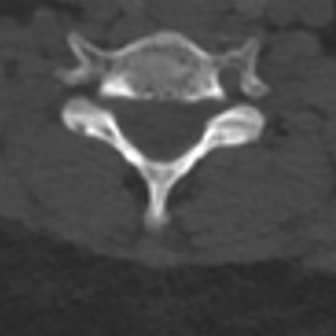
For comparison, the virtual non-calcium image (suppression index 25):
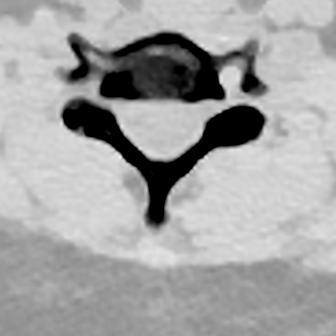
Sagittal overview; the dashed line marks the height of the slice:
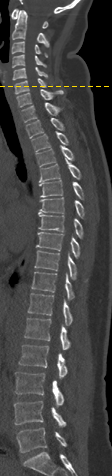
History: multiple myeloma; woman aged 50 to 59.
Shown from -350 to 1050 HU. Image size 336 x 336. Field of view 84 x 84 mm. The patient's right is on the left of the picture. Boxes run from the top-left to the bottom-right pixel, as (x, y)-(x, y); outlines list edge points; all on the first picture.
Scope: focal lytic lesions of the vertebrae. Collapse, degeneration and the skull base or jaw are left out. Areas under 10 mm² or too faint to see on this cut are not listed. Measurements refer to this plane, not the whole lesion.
First image: axial CT of the spine, zoomed in, conventional image; unenhanced low-dose dual-energy scan.
The slice cuts parts of C6 and C7.
Spine lesions on this image:
No lytic lesion was outlined on this cut.